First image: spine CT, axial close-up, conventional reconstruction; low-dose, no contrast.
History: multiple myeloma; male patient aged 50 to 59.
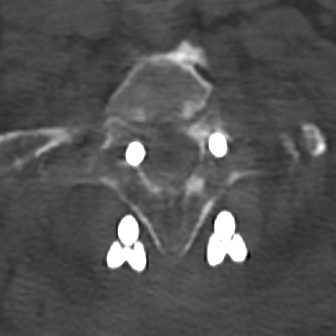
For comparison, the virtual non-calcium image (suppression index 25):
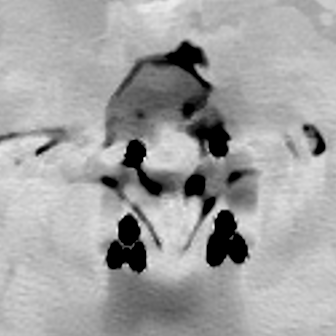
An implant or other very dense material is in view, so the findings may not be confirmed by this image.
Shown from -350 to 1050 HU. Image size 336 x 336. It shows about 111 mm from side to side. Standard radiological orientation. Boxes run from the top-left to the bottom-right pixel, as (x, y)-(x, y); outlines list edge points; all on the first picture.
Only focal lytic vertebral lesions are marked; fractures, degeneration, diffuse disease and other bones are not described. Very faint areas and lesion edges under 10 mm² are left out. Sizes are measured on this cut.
The slice lies in the cervical and thoracic spine.
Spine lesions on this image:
No lytic lesion is recorded on this cut.